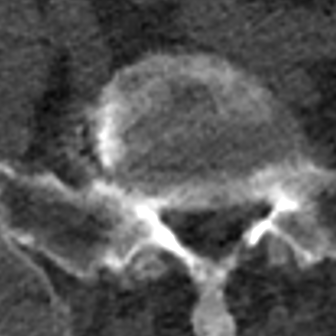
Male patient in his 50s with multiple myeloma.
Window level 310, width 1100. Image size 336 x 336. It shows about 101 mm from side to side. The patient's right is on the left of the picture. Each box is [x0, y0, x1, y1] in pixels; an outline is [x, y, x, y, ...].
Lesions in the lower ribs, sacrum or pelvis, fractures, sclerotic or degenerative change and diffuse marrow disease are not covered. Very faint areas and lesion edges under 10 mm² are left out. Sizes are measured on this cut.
Axial CT of the spine, zoomed in, standard (polyenergetic) image; low-dose technique without contrast.
Lumbar spine.
The slice passes through L5.
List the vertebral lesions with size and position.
No lytic lesion was outlined on this cut.